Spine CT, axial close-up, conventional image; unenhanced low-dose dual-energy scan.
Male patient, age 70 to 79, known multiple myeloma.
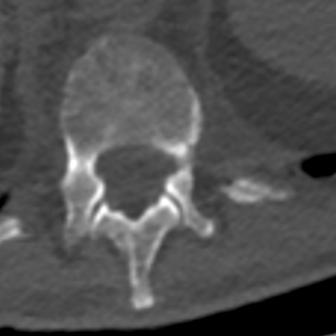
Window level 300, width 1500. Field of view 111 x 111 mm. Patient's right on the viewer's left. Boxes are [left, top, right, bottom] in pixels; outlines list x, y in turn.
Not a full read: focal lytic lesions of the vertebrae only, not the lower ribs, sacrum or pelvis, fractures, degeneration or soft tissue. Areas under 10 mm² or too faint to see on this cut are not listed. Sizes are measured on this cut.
Thoracic and lumbar spine.
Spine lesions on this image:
- 8 x 5 mm osteolytic lesion, at [106, 66, 122, 87].
- 7 x 4 mm osteolytic lesion, at [135, 71, 146, 91].